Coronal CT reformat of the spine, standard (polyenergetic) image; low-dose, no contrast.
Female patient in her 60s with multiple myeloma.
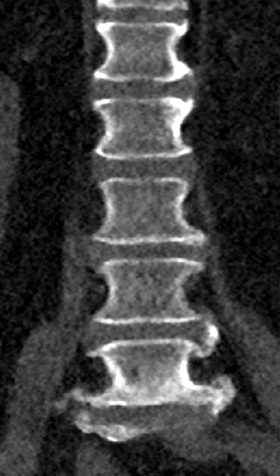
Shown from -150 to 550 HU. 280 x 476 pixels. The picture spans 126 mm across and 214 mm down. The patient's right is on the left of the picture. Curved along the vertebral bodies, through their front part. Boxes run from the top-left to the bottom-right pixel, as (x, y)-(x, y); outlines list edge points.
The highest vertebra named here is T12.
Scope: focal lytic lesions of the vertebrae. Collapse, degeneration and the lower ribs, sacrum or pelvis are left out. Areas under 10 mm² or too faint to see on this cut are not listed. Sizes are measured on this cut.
Vertebrae in view: T12 to L5.
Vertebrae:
T12: (97, 0)-(186, 9); L1: (93, 21)-(191, 81); L2: (93, 97)-(192, 158); L3: (94, 178)-(204, 245); L4: (93, 259)-(202, 323); L5: (80, 325)-(220, 405)
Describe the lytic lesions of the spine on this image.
| Label | Size on this cut | Position |
|---|---|---|
| osteolytic lesion | 12 x 7 mm | (137, 104)-(161, 118) |